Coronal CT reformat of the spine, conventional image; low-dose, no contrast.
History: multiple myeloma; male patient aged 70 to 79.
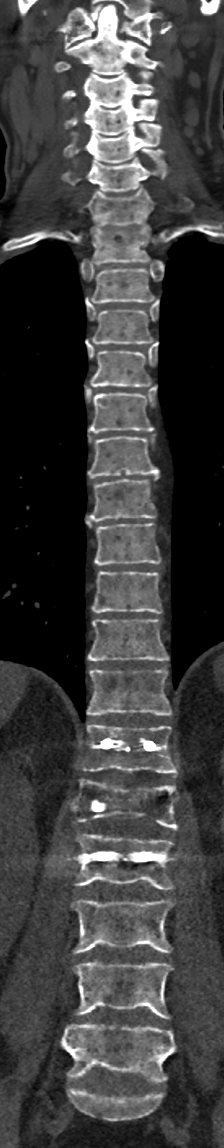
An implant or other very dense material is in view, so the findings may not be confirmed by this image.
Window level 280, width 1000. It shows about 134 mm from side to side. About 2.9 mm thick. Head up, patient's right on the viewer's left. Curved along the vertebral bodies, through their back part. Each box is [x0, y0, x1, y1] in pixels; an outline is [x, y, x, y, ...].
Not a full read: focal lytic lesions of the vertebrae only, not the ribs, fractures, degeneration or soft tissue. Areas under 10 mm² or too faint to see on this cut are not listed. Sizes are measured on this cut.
Vertebrae in view: C1 to L5.
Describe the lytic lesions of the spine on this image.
5 mm focal osteolytic lesion, at [114, 236, 121, 241].
6 mm focal osteolytic lesion, at [114, 491, 123, 499].
6 mm focal osteolytic lesion, at [100, 597, 105, 605].
11 mm focal osteolytic lesion, at [149, 920, 159, 936].
4 mm focal osteolytic lesion, at [163, 1037, 169, 1042].